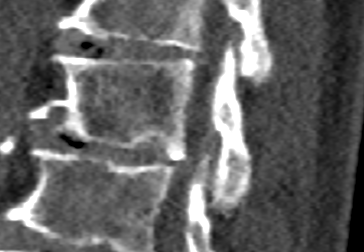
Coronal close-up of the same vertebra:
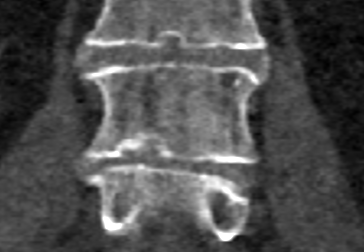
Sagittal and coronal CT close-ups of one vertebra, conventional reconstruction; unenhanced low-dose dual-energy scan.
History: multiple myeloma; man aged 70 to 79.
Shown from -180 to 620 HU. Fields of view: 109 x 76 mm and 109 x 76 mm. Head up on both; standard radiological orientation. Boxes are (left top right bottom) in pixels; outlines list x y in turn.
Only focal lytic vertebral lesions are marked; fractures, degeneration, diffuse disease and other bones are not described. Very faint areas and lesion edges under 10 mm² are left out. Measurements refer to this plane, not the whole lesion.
The pictures show the thoracic and lumbar spine.
Centered on L1. Also in view: T12 and L2.
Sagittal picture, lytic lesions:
Lytic lesion, 13 by 7 mm, at (147 80 171 123).
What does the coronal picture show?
Lytic lesion, 5 by 3 mm, at (115 113 126 130).
Lytic lesion, 13 by 5 mm, at (141 82 158 126).
Lytic lesion, 5 by 4 mm, at (222 73 236 86).
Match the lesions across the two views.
Sagittal (147 80 171 123) matches coronal (141 82 158 126); AP 7 mm, transverse 5 mm, craniocaudal 13 mm.